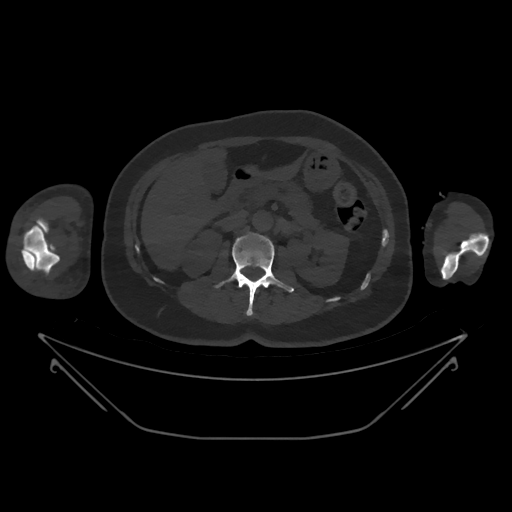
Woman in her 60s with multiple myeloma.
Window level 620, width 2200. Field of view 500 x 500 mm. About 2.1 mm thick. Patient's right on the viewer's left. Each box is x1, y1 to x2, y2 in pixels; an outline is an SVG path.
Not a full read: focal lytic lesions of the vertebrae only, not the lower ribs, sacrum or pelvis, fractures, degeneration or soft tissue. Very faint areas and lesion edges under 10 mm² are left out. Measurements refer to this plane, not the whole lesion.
Transverse CT image of the body, 40 keV virtual monoenergetic image; low-dose, no contrast.
Lumbar spine.
The vertebra's cross-section is at x1=216 y1=233 x2=293 y2=314.
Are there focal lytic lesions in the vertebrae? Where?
No focal lytic lesion is marked on this image.